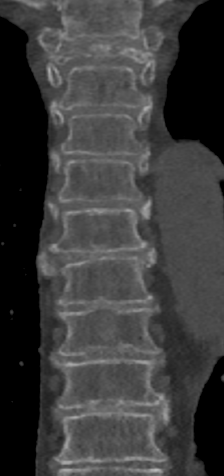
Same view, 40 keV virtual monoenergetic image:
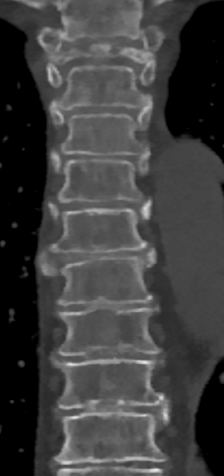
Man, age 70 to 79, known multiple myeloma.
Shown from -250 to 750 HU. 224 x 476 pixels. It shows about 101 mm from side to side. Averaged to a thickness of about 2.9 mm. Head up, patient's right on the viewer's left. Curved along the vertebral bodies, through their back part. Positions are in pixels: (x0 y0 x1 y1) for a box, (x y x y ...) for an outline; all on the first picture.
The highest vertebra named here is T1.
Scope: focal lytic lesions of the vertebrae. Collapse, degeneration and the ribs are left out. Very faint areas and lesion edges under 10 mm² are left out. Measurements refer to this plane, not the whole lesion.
First image: coronal reconstruction of a spine CT, virtual monoenergetic reconstruction at 120 keV; unenhanced low-dose dual-energy scan.
Vertebrae in view: T1 to T11.
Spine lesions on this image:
Focal osteolytic lesion, 11 x 7 mm, at (70 166 84 190). Focal osteolytic lesion, 13 x 8 mm, at (120 316 140 343). Focal osteolytic lesion, 6 x 4 mm, at (80 426 90 438).
Total: three focal osteolytic lesions. The largest measures 13 x 8 mm.